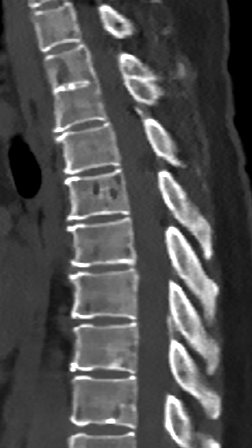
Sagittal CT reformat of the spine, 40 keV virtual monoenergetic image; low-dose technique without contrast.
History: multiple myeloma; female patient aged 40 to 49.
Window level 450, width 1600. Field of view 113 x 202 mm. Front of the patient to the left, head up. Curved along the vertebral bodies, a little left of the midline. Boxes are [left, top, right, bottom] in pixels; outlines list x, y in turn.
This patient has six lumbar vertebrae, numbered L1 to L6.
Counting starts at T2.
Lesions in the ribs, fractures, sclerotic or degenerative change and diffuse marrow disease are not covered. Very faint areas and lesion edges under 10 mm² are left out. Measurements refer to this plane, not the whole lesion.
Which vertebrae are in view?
Levels shown: T2 to T11.
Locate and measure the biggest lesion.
10 mm lytic lesion, at [56, 61, 68, 83].
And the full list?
- 10 mm lytic lesion, at [56, 61, 68, 83].
- 6 mm lytic lesion, at [82, 71, 92, 80].
- 5 mm lytic lesion, at [93, 183, 98, 193].
- 5 mm lytic lesion, at [109, 189, 117, 198].
- 6 mm lytic lesion, at [113, 404, 119, 416].